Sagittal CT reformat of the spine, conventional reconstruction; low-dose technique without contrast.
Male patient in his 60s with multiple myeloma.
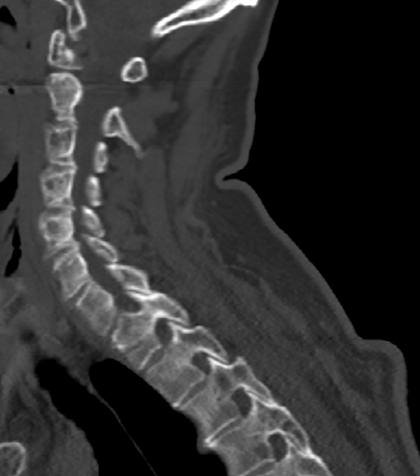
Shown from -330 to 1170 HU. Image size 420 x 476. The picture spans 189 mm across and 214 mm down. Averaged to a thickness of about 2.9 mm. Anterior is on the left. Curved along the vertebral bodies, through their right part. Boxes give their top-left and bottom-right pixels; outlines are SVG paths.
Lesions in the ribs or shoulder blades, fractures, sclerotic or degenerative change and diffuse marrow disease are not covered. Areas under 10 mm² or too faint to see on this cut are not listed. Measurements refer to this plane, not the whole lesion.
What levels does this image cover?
Levels shown: C1 to T5.
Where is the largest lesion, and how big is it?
Focal lytic lesion, 0.6 x 0.5 cm, at x1=255 y1=446 x2=265 y2=457.
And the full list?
Focal lytic lesion, 0.4 x 0.3 cm, at x1=47 y1=223 x2=56 y2=229.
Focal lytic lesion, 0.6 x 0.5 cm, at x1=255 y1=446 x2=265 y2=457.